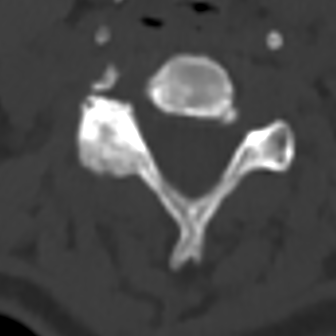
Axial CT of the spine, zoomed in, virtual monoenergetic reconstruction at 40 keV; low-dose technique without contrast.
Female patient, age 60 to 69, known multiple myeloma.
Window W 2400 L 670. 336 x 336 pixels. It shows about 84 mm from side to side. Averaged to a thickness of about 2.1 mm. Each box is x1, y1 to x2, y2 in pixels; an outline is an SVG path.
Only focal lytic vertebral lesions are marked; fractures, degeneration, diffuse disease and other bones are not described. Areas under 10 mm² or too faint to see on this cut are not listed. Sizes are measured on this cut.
The slice lies in the cervical spine.
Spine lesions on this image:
No lytic lesion was outlined on this cut.